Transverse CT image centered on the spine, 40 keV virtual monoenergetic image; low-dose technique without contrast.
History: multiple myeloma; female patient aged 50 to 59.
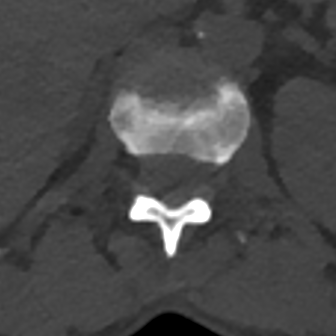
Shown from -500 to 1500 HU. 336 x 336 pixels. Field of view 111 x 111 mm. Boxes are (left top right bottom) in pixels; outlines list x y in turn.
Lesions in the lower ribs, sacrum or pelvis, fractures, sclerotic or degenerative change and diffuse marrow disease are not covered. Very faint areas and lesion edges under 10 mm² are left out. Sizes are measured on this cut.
The slice lies in the lumbar spine.
This is L1.
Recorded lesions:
No lytic lesion was outlined on this cut.